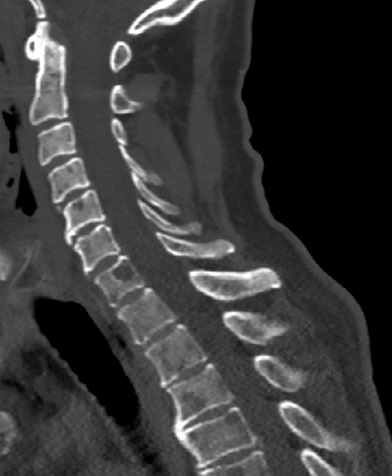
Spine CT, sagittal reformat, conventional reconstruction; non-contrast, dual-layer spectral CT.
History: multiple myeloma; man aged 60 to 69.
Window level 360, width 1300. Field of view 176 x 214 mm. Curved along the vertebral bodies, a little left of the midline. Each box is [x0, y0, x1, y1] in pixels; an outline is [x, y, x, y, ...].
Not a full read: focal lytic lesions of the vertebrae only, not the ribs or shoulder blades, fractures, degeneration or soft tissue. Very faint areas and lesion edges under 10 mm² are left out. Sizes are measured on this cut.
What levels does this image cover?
Vertebrae in view: C1 to T5.
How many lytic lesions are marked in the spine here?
Six lytic lesions.
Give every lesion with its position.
- 5 x 3 mm lytic lesion, at [73, 202, 83, 209].
- 6 x 4 mm lytic lesion, at [110, 293, 119, 304].
- 9 x 8 mm lytic lesion, at [113, 261, 133, 280].
- 11 x 6 mm lytic lesion, at [182, 393, 205, 409].
- 16 x 7 mm lytic lesion, outline [227, 414, 236, 414, 240, 419, 248, 434, 249, 441, 247, 443, 238, 442, 237, 440, 240, 437, 237, 430, 225, 422].
- Partly shown lytic lesion, at [227, 467, 243, 475].